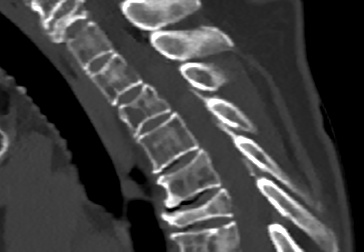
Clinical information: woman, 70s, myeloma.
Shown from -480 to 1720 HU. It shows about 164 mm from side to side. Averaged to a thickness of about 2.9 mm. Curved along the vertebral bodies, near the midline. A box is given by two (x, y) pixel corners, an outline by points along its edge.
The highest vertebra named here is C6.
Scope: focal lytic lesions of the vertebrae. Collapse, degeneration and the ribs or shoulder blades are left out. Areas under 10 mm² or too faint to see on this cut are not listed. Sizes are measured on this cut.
Spine CT, sagittal reformat, monoenergetic 40 keV image; unenhanced low-dose dual-energy scan.
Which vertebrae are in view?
The image shows C6 to T7.
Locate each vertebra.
C6: (29, 0)-(65, 27)
C7: (50, 0)-(87, 41)
T1: (66, 0)-(200, 70)
T2: (88, 30)-(230, 103)
T3: (118, 63)-(221, 135)
T4: (136, 98)-(253, 172)
T5: (157, 132)-(313, 207)
T6: (162, 178)-(332, 237)
T7: (171, 222)-(300, 251)
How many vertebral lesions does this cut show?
Eight focal osteolytic lesions.
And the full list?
Partly shown focal osteolytic lesion, at (41, 0)-(56, 12).
5 mm focal osteolytic lesion, at (107, 87)-(115, 96).
12 mm focal osteolytic lesion, at (125, 102)-(143, 126).
14 mm focal osteolytic lesion, outline (153, 134) (155, 135) (152, 143) (154, 148) (165, 143) (163, 150) (169, 154) (163, 160) (158, 160) (154, 157) (142, 140) (149, 138).
9 mm focal osteolytic lesion, at (171, 120)-(185, 137).
6 mm focal osteolytic lesion, at (173, 180)-(182, 190).
9 mm focal osteolytic lesion, at (199, 167)-(213, 186).
Partly shown focal osteolytic lesion, at (207, 242)-(215, 251).